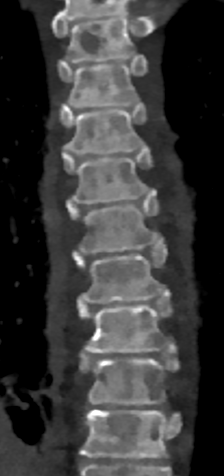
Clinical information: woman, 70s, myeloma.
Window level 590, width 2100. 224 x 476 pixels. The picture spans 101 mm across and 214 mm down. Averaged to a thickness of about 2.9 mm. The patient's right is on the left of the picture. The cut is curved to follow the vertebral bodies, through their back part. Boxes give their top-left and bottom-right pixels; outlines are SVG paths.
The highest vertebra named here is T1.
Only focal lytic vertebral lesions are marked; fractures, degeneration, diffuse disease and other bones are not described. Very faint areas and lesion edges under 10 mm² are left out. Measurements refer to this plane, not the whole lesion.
Spine CT, coronal reformat, virtual monoenergetic reconstruction at 40 keV; unenhanced low-dose dual-energy scan.
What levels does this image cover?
Vertebrae in view: T1 to T11.
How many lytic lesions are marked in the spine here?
Six osteolytic lesions.
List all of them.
Osteolytic lesion, 11 x 8 mm, at x1=80 y1=31 x2=99 y2=54.
Osteolytic lesion, 5 x 4 mm, at x1=82 y1=72 x2=92 y2=81.
Osteolytic lesion, 5 x 4 mm, at x1=85 y1=225 x2=94 y2=234.
Osteolytic lesion, 6 x 4 mm, at x1=96 y1=373 x2=106 y2=384.
Osteolytic lesion, 9 x 4 mm, seen as 2 separate areas, of which the first was measured, x1=145 y1=370 x2=160 y2=388 and x1=149 y1=390 x2=159 y2=398.
Osteolytic lesion, 8 x 4 mm, at x1=150 y1=423 x2=159 y2=440.